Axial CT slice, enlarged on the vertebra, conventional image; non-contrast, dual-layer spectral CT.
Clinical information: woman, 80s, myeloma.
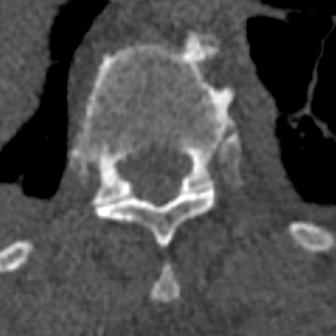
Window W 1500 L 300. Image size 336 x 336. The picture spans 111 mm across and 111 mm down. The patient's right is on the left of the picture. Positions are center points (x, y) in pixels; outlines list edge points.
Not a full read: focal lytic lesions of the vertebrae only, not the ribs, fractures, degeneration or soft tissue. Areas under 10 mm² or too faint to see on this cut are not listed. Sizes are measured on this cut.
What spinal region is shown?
Thoracic spine.
Levels in the slice: T10, T11 and T12.
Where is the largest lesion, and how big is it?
No lytic lesion was outlined on this cut.